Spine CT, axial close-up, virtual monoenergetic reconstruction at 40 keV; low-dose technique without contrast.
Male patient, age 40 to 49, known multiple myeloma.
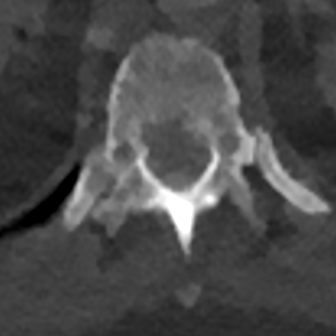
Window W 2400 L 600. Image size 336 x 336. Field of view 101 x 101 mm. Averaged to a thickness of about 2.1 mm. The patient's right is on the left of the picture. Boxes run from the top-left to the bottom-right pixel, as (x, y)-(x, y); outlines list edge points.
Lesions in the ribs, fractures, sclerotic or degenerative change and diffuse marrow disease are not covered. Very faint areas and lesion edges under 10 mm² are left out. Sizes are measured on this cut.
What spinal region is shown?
Thoracic spine.
The slice passes through T12.
The vertebra's cross-section is at (93, 36)-(262, 249).
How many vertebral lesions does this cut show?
Two focal osteolytic lesions.
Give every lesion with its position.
Focal osteolytic lesion, 5 mm, at (116, 143)-(131, 158).
Focal osteolytic lesion, 6 mm, at (220, 133)-(239, 152).